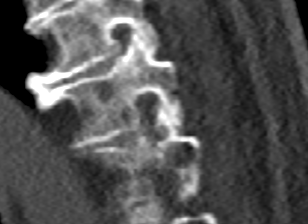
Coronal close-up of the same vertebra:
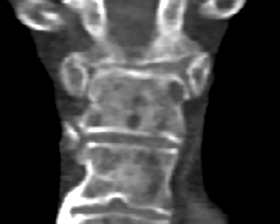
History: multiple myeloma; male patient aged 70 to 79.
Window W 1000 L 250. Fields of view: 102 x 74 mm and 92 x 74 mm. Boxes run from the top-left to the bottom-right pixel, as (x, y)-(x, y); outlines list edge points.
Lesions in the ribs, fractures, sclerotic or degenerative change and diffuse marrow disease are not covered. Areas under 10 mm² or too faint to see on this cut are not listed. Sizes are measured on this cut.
Spine CT, one level in sagittal and coronal reformats, conventional reconstruction; unenhanced low-dose dual-energy scan.
Thoracic spine.
The pictures are centered on T4. Neighbors in view: T2, T3, T5 and T6.
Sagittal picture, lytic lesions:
[{"label": "focal osteolytic lesion", "size": "0.7 x 0.6 cm", "location": "outline (105, 80) (112, 83) (115, 92) (110, 98) (101, 100) (95, 86) (98, 82)"}]
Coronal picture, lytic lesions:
[{"label": "focal osteolytic lesion", "size": "0.5 x 0.4 cm", "location": "(89, 114)-(102, 125)"},
{"label": "focal osteolytic lesion", "size": "0.5 x 0.4 cm", "location": "(127, 114)-(140, 127)"},
{"label": "focal osteolytic lesion", "size": "0.5 x 0.3 cm", "location": "(157, 116)-(165, 129)"},
{"label": "focal osteolytic lesion", "size": "0.7 x 0.4 cm", "location": "(169, 82)-(182, 102)"},
{"label": "focal osteolytic lesion", "size": "0.7 x 0.4 cm", "location": "in 2 parts (size of the first), (145, 181)-(159, 201) and (148, 155)-(158, 166)"}]
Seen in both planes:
The lesion at (95, 80)-(115, 100) (sagittal) is the one at (169, 82)-(182, 102) (coronal): 7 mm front to back, 4 mm side to side, 7 mm tall.